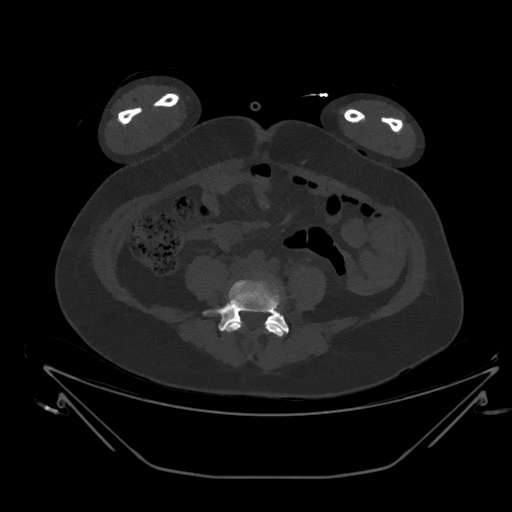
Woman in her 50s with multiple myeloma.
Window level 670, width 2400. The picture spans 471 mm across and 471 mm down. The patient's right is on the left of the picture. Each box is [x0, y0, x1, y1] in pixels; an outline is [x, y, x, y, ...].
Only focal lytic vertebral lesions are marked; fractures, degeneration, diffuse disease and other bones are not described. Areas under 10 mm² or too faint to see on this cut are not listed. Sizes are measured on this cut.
CT, axial slice, full field of view, monoenergetic 40 keV image; low-dose, no contrast.
Region: lumbar spine.
Lesions:
No lytic lesion was outlined on this cut.